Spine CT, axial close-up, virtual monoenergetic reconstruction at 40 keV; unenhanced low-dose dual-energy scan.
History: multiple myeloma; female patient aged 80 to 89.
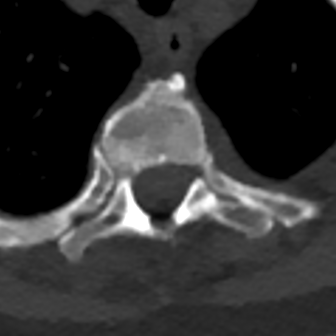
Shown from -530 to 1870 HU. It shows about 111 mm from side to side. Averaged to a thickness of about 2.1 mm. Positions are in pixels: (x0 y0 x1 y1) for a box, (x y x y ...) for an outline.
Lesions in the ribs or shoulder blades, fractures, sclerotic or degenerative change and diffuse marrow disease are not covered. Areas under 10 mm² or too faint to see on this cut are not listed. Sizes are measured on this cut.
Thoracic spine.
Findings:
No lytic lesion was outlined on this cut.